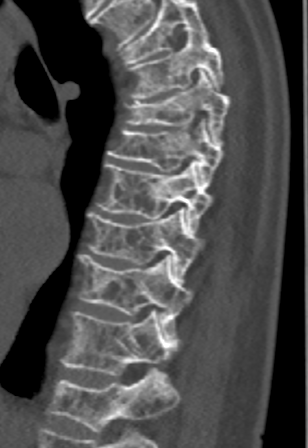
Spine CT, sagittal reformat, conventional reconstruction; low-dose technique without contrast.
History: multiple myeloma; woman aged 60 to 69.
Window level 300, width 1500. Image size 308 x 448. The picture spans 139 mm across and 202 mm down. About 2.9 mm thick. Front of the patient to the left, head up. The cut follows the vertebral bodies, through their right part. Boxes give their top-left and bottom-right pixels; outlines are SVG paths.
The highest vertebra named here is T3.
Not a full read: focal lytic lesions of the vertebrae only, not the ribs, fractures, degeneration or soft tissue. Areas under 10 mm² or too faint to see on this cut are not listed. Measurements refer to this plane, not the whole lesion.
Vertebrae in view: T3 to L2.
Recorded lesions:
| Finding | Size | Location |
|---|---|---|
| focal osteolytic lesion | 6 x 4 mm | x1=167 y1=39 x2=179 y2=47 |
| focal osteolytic lesion | 8 x 6 mm | x1=154 y1=64 x2=168 y2=77 |
| focal osteolytic lesion | 13 x 4 mm | x1=158 y1=111 x2=187 y2=121 |
| focal osteolytic lesion | 16 x 5 mm, about 50 HU inside | x1=123 y1=146 x2=158 y2=156 |
| focal osteolytic lesion | 19 x 13 mm, about 60 HU inside | outline M126 176L129 177L132 183L134 178H137L139 182L148 186L146 196L148 201L152 203V209L150 211H147L142 206L137 207L132 197L126 203L117 199V187L125 190L129 185L125 178Z |
| focal osteolytic lesion | 18 x 9 mm, about 50 HU inside | in 2 parts (size of the first), outline M115 228H119V230L111 238L113 242L118 239L124 241L129 230H136L139 239L135 241V245H111L106 246L103 250L101 248L102 242Z and x1=138 y1=231 x2=153 y2=255 |
| focal osteolytic lesion | 10 x 7 mm, about 0 HU inside | in 2 parts (size of the first), x1=104 y1=282 x2=120 y2=301 and x1=125 y1=278 x2=135 y2=291 |
| focal osteolytic lesion | 6 x 4 mm | x1=164 y1=288 x2=174 y2=298 |
| focal osteolytic lesion | 8 x 6 mm | in 2 parts (size of the first), x1=93 y1=332 x2=105 y2=349 and x1=104 y1=357 x2=117 y2=366 |
| focal osteolytic lesion | 8 x 6 mm | in 3 parts (size of the first), x1=93 y1=397 x2=107 y2=411, x1=58 y1=396 x2=70 y2=410 and x1=77 y1=392 x2=90 y2=408 |
| focal osteolytic lesion | partly shown | x1=52 y1=440 x2=74 y2=447 |